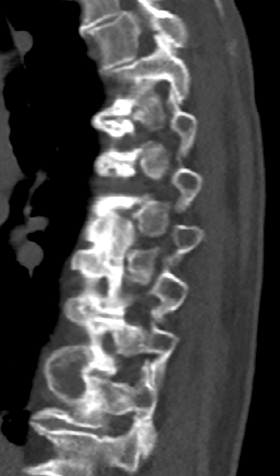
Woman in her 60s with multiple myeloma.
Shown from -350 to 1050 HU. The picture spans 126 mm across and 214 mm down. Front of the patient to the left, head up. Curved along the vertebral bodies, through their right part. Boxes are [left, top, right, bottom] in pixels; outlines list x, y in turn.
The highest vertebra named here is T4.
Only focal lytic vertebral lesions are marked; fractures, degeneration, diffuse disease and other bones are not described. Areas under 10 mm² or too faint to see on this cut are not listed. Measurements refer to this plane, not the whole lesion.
Sagittal CT reformat of the spine, conventional reconstruction; low-dose, no contrast.
The image shows T4 to L1.
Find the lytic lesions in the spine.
| Label | Size on this cut | Position |
|---|---|---|
| focal osteolytic lesion | 20 mm | [51, 359, 83, 397] |